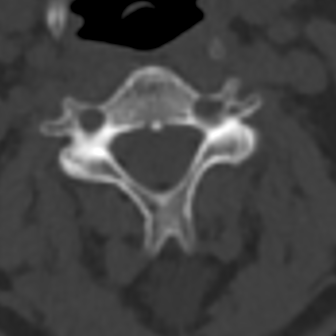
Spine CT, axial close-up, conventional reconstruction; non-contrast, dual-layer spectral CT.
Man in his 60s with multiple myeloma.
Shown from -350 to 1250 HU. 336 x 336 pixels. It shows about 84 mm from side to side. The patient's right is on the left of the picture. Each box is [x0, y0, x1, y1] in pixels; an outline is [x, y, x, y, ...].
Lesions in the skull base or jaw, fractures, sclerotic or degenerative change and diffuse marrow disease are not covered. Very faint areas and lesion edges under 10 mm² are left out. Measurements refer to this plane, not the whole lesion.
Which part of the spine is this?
Cervical spine.
The vertebra's cross-section is at [40, 67, 260, 255].
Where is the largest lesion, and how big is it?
No lytic lesion was outlined on this cut.